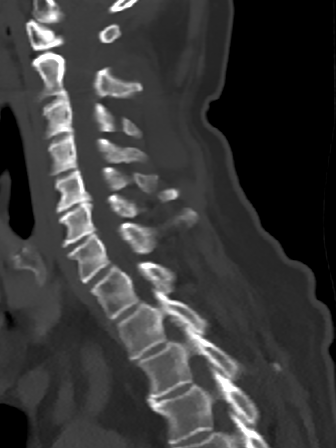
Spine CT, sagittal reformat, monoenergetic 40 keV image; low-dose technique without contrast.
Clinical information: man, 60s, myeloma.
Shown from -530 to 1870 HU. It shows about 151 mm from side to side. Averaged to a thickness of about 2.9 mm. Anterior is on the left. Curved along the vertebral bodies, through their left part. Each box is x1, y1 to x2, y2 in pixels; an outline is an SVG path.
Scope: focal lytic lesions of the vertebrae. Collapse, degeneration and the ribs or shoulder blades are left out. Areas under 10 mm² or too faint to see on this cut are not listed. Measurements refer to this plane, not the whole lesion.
Levels shown: C1 to T5.
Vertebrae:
C1: x1=27 y1=20 x2=119 y2=51
C2: x1=33 y1=52 x2=142 y2=96
C3: x1=44 y1=96 x2=140 y2=136
C4: x1=49 y1=134 x2=146 y2=173
C5: x1=55 y1=168 x2=157 y2=211
C6: x1=60 y1=188 x2=176 y2=245
C7: x1=70 y1=211 x2=195 y2=282
T1: x1=91 y1=262 x2=172 y2=319
T2: x1=117 y1=290 x2=206 y2=359
T3: x1=139 y1=328 x2=236 y2=401
T4: x1=151 y1=371 x2=258 y2=444
T5: x1=181 y1=417 x2=267 y2=447
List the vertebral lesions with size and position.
6 x 5 mm osteolytic lesion, at x1=100 y1=283 x2=112 y2=296. 5 x 4 mm osteolytic lesion, at x1=108 y1=303 x2=116 y2=311.
Total: two osteolytic lesions. The largest measures 6 x 5 mm.